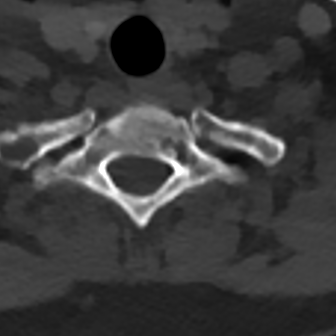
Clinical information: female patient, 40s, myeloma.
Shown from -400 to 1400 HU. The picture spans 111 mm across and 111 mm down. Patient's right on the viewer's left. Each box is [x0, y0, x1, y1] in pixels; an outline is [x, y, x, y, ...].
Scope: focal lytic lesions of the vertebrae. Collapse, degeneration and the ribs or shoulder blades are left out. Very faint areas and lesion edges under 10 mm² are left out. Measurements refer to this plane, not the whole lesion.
Axial CT of the spine, zoomed in, 40 keV virtual monoenergetic image; low-dose technique without contrast.
Thoracic spine.
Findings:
Osteolytic lesion, 5 by 4 mm, at [86, 152, 99, 163]. Osteolytic lesion, 7 by 4 mm, at [174, 141, 185, 162].
Summary: two osteolytic lesions. Largest: 7 by 4 mm.